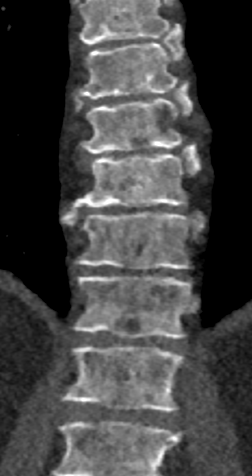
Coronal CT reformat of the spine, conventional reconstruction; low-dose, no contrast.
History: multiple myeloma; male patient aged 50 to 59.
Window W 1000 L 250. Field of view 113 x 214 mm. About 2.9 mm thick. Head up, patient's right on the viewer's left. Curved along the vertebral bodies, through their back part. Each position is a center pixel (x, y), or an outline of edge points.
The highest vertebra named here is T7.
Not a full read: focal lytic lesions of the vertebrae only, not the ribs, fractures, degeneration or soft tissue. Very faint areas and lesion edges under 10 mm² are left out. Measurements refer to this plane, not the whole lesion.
Levels shown: T7 to L2.
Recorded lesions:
Osteolytic lesion, 12 by 8 mm, seen as 2 separate areas, of which the first was measured, center (164, 119) and center (139, 141).
Total: one osteolytic lesion.